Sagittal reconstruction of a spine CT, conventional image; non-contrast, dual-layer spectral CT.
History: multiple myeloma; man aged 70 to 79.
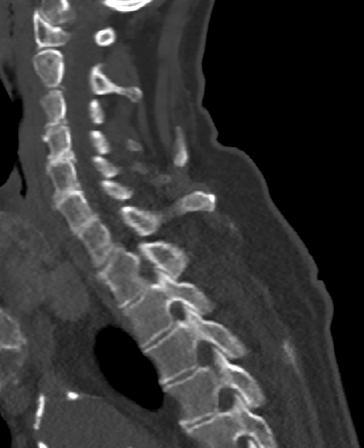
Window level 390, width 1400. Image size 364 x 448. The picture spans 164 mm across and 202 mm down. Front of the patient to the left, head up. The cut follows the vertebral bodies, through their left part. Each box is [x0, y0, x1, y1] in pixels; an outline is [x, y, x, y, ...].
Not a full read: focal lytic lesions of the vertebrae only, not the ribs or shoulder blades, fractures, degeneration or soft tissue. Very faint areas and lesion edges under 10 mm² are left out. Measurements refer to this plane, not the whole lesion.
Vertebrae in view: C1 to T5.
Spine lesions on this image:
0.8 x 0.4 cm osteolytic lesion, at [54, 171, 65, 187]. Osteolytic lesion, 0.5 x 0.3 cm, at [190, 399, 197, 408].
Total: two osteolytic lesions. Largest: 0.8 x 0.4 cm.